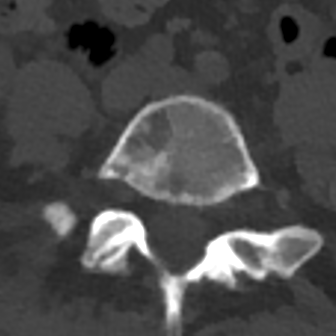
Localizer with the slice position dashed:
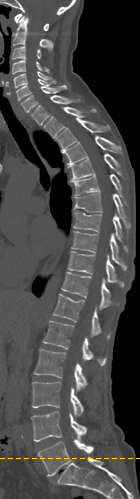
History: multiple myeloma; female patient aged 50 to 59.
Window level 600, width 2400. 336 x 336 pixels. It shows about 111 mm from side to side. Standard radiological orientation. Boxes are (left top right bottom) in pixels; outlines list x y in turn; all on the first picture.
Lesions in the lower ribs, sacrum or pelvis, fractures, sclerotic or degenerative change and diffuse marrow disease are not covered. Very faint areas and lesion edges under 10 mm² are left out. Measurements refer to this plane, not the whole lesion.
Top picture: axial CT of the spine, zoomed in, 40 keV virtual monoenergetic image; low-dose, no contrast.
The slice passes through L5.
The vertebra's cross-section is at (99 96 258 284).
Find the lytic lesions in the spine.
- Focal osteolytic lesion, 17 by 10 mm, outline (162 111 166 112 169 121 169 128 164 132 166 140 163 146 153 148 143 143 139 147 135 145 129 147 129 138 136 134 147 134 151 127 149 118).